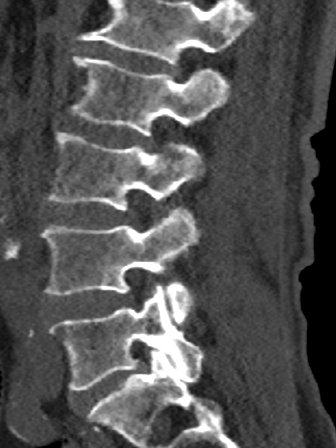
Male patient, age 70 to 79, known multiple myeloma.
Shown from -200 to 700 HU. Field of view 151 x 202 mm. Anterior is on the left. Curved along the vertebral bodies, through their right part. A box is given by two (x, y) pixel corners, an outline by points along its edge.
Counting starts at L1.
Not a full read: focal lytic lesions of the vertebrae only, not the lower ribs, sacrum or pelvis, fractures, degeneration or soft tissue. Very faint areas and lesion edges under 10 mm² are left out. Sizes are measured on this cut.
Sagittal CT reformat of the spine, standard (polyenergetic) image; non-contrast, dual-layer spectral CT.
The image shows L1 to L5.
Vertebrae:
L1: (84, 0)-(252, 63); L2: (71, 35)-(228, 135); L3: (47, 133)-(202, 210); L4: (41, 209)-(196, 323); L5: (49, 285)-(202, 390)
Spine lesions on this image:
- Lytic lesion, 8 mm, at (63, 158)-(78, 173).